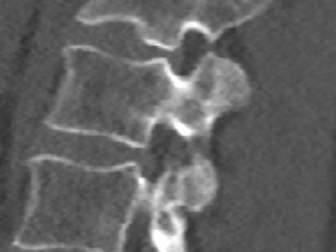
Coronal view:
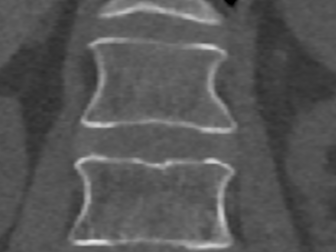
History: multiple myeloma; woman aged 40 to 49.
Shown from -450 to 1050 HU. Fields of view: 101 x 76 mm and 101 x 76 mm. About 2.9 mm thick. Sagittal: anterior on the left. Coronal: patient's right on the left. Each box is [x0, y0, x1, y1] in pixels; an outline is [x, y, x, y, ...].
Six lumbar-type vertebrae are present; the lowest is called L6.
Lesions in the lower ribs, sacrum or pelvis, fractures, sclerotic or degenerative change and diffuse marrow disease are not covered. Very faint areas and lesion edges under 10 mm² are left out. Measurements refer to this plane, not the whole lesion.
Sagittal and coronal CT close-ups of one vertebra, standard (polyenergetic) image; unenhanced low-dose dual-energy scan.
The pictures show the lumbar spine.
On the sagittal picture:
Focal osteolytic lesion, 14 x 7 mm, outline [91, 76, 104, 76, 105, 87, 98, 100, 90, 97, 87, 99, 86, 104, 89, 107, 97, 108, 101, 112, 89, 120, 83, 118, 81, 101, 83, 83].
Focal osteolytic lesion, 4 x 3 mm, at [142, 72, 155, 85].
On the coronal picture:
- Focal osteolytic lesion, 8 x 5 mm, seen as 2 separate areas, of which the first was measured, outline [106, 68, 112, 68, 122, 75, 119, 87, 110, 95, 104, 93, 108, 82] and [106, 91, 132, 112].
- Focal osteolytic lesion, 5 x 3 mm, at [201, 222, 213, 239].